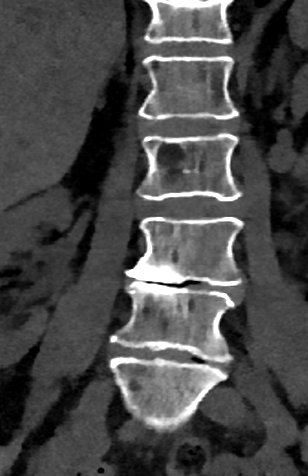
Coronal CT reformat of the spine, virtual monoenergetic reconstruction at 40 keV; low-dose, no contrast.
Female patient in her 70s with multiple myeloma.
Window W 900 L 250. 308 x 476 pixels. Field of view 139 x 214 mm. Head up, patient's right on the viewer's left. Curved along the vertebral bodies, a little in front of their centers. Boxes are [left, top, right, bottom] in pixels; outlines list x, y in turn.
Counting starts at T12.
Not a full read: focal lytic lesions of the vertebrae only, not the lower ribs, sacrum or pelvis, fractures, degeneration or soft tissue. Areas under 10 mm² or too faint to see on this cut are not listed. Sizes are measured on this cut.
Levels shown: T12 to L5.
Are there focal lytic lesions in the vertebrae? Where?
8 x 3 mm focal lytic lesion, at [192, 11, 199, 28].
17 x 7 mm focal lytic lesion, at [210, 69, 224, 105].
20 x 17 mm focal lytic lesion, in 2 parts (size of the first), [157, 144, 194, 184] and [199, 160, 205, 170].
7 x 3 mm focal lytic lesion, at [172, 249, 178, 263].
6 x 4 mm focal lytic lesion, at [142, 306, 153, 316].
4 x 3 mm focal lytic lesion, at [131, 382, 140, 389].